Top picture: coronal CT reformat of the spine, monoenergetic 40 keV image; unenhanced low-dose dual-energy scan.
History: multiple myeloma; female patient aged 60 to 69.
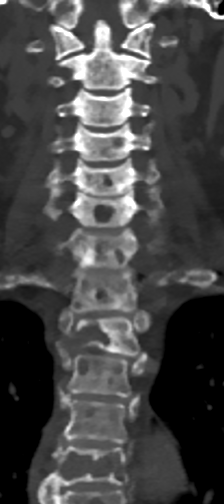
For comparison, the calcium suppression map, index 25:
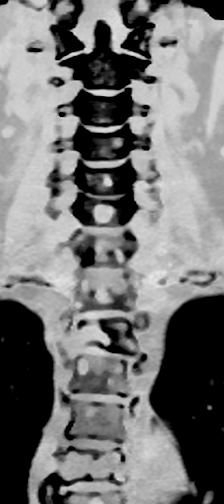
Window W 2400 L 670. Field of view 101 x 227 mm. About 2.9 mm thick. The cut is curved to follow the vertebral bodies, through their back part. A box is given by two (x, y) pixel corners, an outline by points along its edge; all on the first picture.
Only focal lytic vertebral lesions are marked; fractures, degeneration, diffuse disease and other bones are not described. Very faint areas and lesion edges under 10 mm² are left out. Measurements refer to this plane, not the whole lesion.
Levels shown: C1 to T6.
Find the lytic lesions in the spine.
Focal lytic lesion, 5 by 4 mm, at (103, 176)-(111, 185). Focal lytic lesion, 9 by 8 mm, at (95, 205)-(113, 221). Focal lytic lesion, 6 by 3 mm, at (116, 250)-(122, 261). 5 by 2 mm focal lytic lesion, at (82, 280)-(87, 291). Focal lytic lesion, 17 by 9 mm, at (71, 325)-(109, 345). Focal lytic lesion, 7 by 5 mm, at (77, 359)-(87, 374). Focal lytic lesion, 5 by 3 mm, at (86, 409)-(94, 417). Focal lytic lesion, 4 by 4 mm, at (109, 412)-(118, 420). 30 by 13 mm focal lytic lesion, outline (70, 452) (80, 456) (90, 456) (94, 461) (110, 453) (117, 454) (122, 466) (121, 475) (124, 480) (118, 480) (112, 472) (105, 476) (93, 476) (87, 472) (71, 479) (65, 479) (58, 468). Partly visible focal lytic lesion, at (86, 497)-(102, 503).
Summary: ten focal lytic lesions.